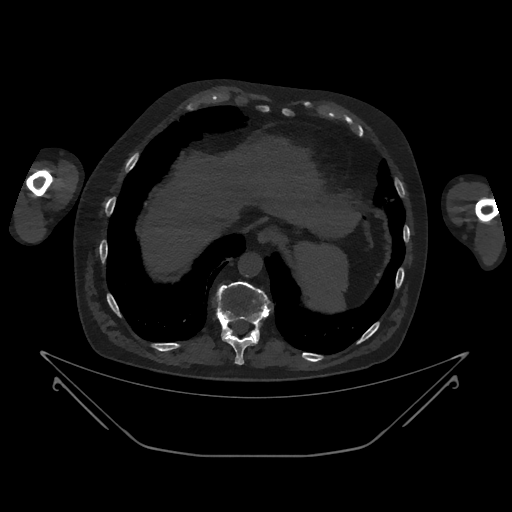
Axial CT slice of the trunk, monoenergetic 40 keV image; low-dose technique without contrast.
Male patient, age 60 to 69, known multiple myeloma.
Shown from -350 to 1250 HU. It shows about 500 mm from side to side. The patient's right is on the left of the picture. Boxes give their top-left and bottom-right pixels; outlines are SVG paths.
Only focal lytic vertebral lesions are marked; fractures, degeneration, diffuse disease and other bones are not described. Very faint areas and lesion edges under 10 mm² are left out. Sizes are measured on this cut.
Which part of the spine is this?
Region: thoracic spine.
Vertebra: x1=217 y1=282 x2=269 y2=343.
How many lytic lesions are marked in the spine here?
One osteolytic lesion.
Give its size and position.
- 41 mm osteolytic lesion, outline M239 284L253 290L255 297L258 294L259 300L262 301L259 307L260 310L253 313L252 310L247 313L246 316H236L231 311L230 307L229 310H222L221 299L223 291Z.